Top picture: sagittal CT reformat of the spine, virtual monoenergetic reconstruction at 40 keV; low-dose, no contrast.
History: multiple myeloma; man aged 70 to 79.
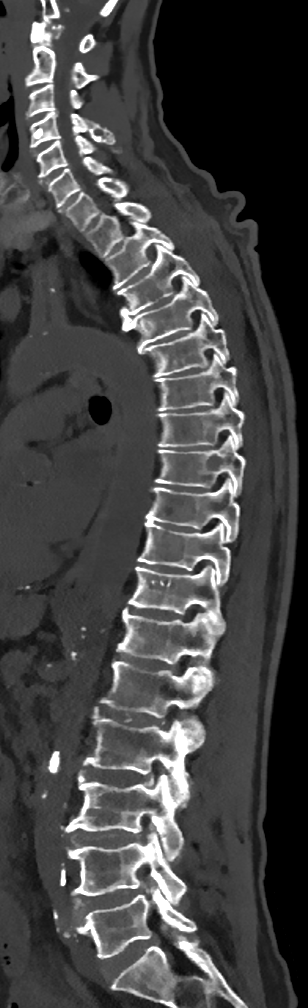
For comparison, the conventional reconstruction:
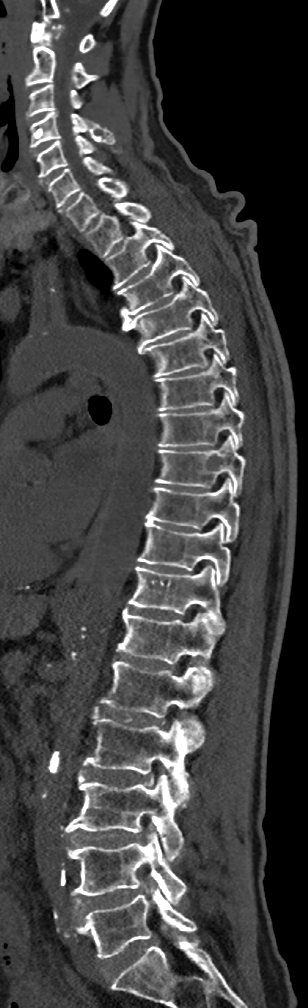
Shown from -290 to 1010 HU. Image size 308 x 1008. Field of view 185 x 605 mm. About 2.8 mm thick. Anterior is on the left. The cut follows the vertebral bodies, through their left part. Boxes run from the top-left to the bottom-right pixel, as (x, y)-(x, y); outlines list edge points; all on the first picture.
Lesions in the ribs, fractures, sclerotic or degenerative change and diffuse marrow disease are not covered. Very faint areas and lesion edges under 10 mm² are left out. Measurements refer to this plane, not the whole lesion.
Vertebrae in view: C1 to L5.
Lesions:
7 x 6 mm focal osteolytic lesion, at (149, 291)-(159, 300). Focal osteolytic lesion, 8 x 6 mm, at (208, 457)-(219, 468). 5 x 4 mm focal osteolytic lesion, at (165, 507)-(171, 514). 12 x 6 mm focal osteolytic lesion, at (195, 587)-(213, 598). 10 x 5 mm focal osteolytic lesion, at (185, 638)-(200, 646). Focal osteolytic lesion, 11 x 7 mm, at (160, 684)-(176, 697).
In all, six focal osteolytic lesions on this image.